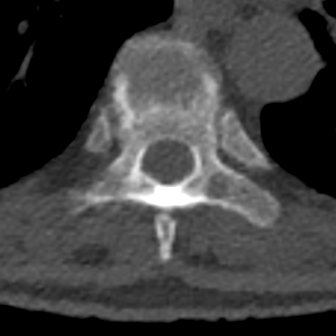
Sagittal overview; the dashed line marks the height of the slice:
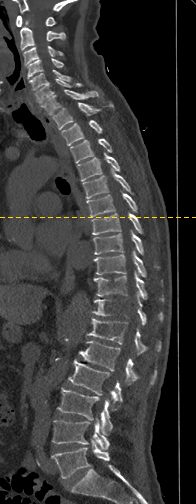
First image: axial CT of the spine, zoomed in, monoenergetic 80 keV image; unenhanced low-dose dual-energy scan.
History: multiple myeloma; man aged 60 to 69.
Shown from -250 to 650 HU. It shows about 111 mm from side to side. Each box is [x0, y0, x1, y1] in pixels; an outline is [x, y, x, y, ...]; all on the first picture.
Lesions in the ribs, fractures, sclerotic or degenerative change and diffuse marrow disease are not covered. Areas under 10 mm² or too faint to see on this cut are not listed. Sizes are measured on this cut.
The slice cuts parts of T6 and T7.
Spine lesions on this image:
No lytic lesion is recorded on this cut.